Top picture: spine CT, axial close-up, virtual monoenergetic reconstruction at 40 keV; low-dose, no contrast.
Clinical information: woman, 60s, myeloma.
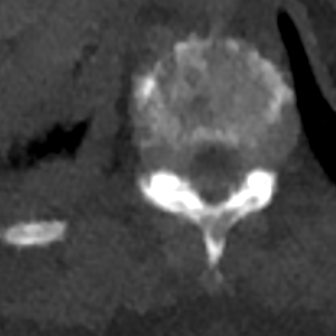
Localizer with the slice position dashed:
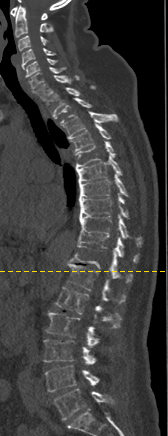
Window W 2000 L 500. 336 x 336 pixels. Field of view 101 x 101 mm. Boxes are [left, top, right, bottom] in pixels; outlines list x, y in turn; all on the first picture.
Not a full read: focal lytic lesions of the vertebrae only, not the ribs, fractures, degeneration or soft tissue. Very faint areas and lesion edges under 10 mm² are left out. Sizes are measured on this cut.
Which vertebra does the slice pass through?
Levels in the slice: T11 and T12.
The vertebra's cross-section is at [135, 36, 290, 188].
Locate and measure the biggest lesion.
Lytic lesion, 12 mm, at [180, 95, 212, 128].
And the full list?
Lytic lesion, 8 mm, at [157, 60, 176, 86].
Lytic lesion, 12 mm, at [180, 95, 212, 128].